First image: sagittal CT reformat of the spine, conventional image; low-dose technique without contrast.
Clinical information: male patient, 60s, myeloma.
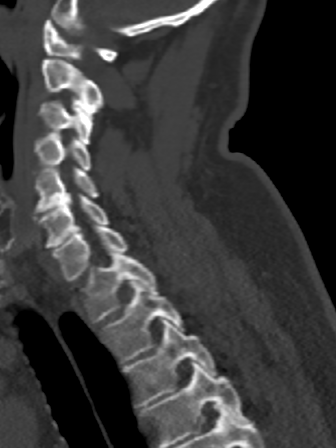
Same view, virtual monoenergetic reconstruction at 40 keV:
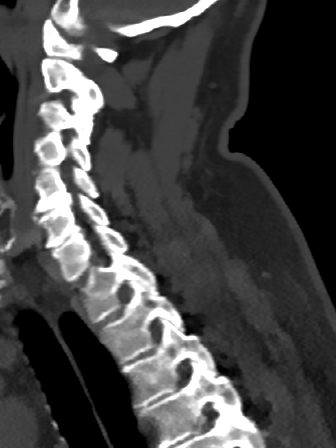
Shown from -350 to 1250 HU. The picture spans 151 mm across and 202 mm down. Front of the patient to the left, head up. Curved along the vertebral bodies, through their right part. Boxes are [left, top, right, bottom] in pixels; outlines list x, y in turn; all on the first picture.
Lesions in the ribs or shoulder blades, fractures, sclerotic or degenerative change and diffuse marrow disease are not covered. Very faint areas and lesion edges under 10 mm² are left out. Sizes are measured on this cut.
Vertebrae in view: C1 to T5.
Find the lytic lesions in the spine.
No lytic lesion is recorded on this cut.